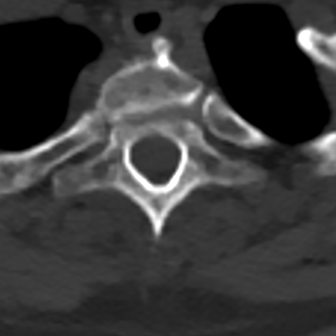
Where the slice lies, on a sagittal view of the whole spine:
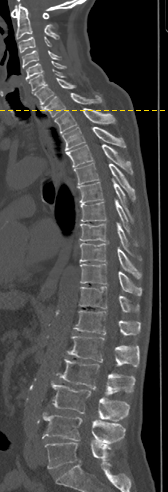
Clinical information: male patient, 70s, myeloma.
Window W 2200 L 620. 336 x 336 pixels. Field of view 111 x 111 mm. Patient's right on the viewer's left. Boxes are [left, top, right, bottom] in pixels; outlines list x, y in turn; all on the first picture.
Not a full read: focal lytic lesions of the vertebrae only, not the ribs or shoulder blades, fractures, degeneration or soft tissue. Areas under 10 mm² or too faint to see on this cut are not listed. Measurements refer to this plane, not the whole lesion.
Top picture: axial CT of the spine, zoomed in, monoenergetic 40 keV image; low-dose, no contrast.
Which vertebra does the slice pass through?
Levels in the slice: T1 and T2.
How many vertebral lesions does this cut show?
Two focal lytic lesions.
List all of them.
5 x 4 mm focal lytic lesion, at [164, 75, 178, 89].
5 x 4 mm focal lytic lesion, at [93, 164, 107, 175].